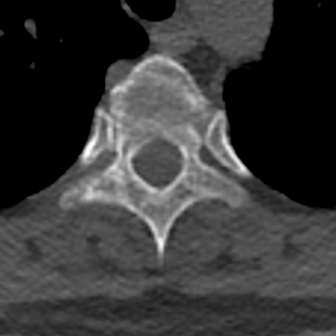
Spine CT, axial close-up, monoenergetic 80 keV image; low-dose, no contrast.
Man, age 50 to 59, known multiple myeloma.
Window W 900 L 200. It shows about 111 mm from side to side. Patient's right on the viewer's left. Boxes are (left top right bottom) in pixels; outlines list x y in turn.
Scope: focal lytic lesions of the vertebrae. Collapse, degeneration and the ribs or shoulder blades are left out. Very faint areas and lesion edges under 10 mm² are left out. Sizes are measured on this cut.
Region: thoracic spine.
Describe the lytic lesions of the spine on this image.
No focal lytic lesion is marked on this image.